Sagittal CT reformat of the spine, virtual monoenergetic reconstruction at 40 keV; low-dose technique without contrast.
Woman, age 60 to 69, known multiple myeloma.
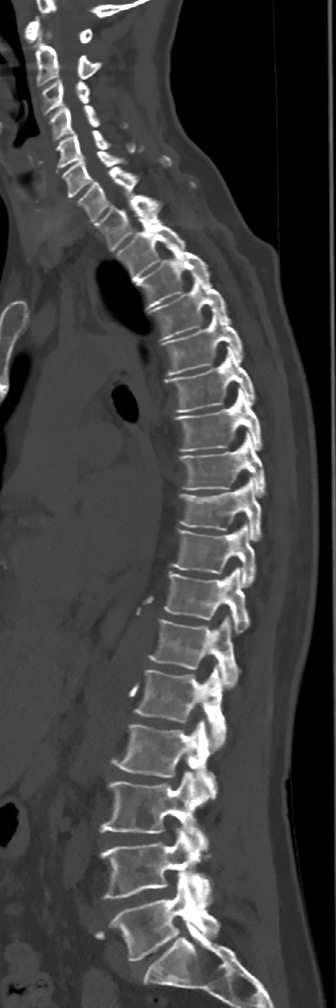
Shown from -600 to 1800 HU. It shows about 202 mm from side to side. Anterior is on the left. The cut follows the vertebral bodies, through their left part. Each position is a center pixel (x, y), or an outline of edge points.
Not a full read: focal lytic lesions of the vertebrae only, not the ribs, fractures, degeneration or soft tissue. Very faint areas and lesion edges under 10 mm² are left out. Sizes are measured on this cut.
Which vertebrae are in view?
Levels shown: C1 to L5.
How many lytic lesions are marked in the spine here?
Ten lytic lesions.
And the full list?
- 5 mm lytic lesion, at center (44, 60).
- 6 mm lytic lesion, at center (50, 93).
- 9 mm lytic lesion, at center (111, 220).
- 12 mm lytic lesion, at center (176, 324).
- 7 mm lytic lesion, at center (223, 521).
- 8 mm lytic lesion, at center (127, 791).
- 19 mm lytic lesion, at center (144, 813).
- 5 mm lytic lesion, at center (117, 889).
- 11 mm lytic lesion, at center (143, 872).
- 11 mm lytic lesion, at center (144, 923).